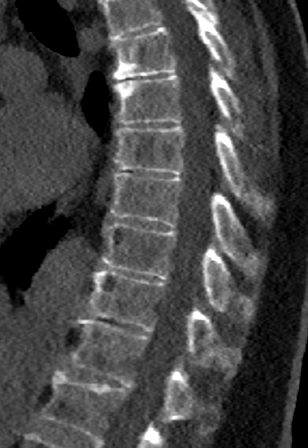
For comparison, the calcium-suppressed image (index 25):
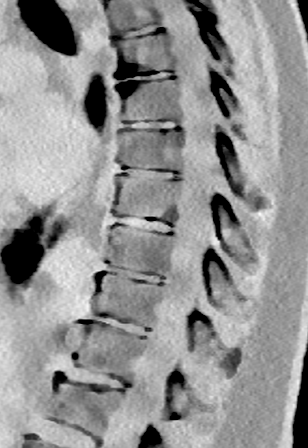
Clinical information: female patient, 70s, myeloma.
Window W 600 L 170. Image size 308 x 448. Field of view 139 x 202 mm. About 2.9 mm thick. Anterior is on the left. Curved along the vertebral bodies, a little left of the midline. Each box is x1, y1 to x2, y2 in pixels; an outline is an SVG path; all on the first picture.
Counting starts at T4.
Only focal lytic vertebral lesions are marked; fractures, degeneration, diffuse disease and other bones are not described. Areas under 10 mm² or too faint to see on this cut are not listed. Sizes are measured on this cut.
Top picture: spine CT, sagittal reformat, virtual monoenergetic reconstruction at 80 keV; low-dose technique without contrast.
Vertebrae in view: T4 to L1.
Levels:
T4: x1=102 y1=0 x2=217 y2=38
T5: x1=113 y1=7 x2=234 y2=79
T6: x1=117 y1=72 x2=243 y2=134
T7: x1=115 y1=127 x2=270 y2=217
T8: x1=111 y1=173 x2=255 y2=272
T9: x1=102 y1=224 x2=253 y2=319
T10: x1=91 y1=271 x2=240 y2=376
T11: x1=72 y1=320 x2=217 y2=432
T12: x1=44 y1=371 x2=163 y2=447
L1: x1=24 y1=435 x2=59 y2=447
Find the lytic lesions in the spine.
| Finding | Size | Location |
|---|---|---|
| focal lytic lesion | 0.8 x 0.5 cm | x1=138 y1=45 x2=148 y2=63 |
| focal lytic lesion | 0.6 x 0.4 cm | x1=163 y1=149 x2=172 y2=160 |
| focal lytic lesion | 0.8 x 0.4 cm | x1=113 y1=227 x2=122 y2=244 |
| focal lytic lesion | 0.8 x 0.5 cm | x1=102 y1=275 x2=115 y2=290 |